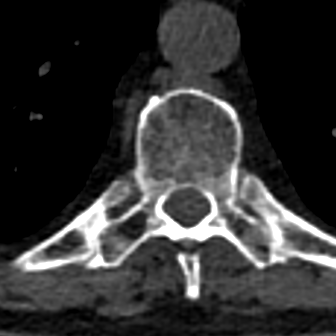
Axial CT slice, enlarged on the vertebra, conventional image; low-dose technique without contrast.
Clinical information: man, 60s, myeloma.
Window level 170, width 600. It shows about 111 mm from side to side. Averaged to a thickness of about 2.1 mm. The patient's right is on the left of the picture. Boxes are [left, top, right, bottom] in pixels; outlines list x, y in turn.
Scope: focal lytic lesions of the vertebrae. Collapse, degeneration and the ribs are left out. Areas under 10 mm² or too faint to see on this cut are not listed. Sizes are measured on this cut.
Thoracic spine.
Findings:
0.6 x 0.5 cm lytic lesion, at [149, 117, 163, 133]. Lytic lesion, 1.6 x 0.9 cm, at [167, 93, 213, 121].
Summary: two lytic lesions. Largest: 1.6 x 0.9 cm.